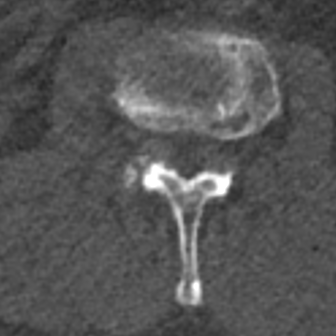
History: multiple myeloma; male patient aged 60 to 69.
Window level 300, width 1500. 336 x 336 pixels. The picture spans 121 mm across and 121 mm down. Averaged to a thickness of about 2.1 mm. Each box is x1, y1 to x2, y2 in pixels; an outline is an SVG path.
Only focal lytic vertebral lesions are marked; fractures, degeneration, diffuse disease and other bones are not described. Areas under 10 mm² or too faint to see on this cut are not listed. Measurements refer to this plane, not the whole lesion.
Axial CT of the spine, zoomed in, standard (polyenergetic) image; non-contrast, dual-layer spectral CT.
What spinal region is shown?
The slice lies in the lumbar spine.
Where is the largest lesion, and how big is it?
- Lytic lesion, 11 mm, seen as 2 separate areas, of which the first was measured, x1=251 y1=73 x2=269 y2=100 and x1=230 y1=110 x2=247 y2=130.